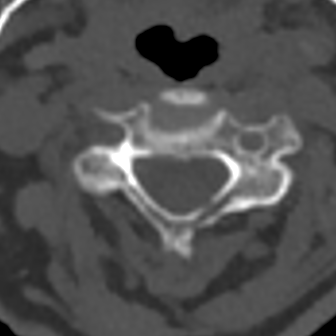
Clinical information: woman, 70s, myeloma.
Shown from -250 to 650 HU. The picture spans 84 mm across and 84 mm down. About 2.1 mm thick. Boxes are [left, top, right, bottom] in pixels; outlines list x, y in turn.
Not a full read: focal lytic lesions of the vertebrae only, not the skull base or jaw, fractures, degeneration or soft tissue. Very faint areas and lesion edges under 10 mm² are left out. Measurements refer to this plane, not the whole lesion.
Axial CT slice, enlarged on the vertebra, virtual monoenergetic reconstruction at 80 keV; low-dose, no contrast.
Cervical spine.
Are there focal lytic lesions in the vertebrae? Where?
No focal lytic lesion is marked on this image.